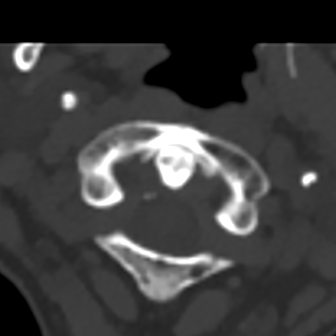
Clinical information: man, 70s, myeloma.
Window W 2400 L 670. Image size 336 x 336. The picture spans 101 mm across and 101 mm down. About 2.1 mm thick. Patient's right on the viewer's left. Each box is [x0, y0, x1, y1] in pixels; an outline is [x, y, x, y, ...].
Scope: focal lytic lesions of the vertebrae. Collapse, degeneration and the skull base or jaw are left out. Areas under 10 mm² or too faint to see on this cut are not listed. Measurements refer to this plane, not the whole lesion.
Transverse CT image centered on the spine, virtual monoenergetic reconstruction at 40 keV; unenhanced low-dose dual-energy scan.
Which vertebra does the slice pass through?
The slice cuts parts of C1 and C2.
Vertebra: [78, 121, 269, 299].
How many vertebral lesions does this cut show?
One osteolytic lesion.
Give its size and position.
- Osteolytic lesion, 1.3 x 0.3 cm, outline [210, 144, 220, 147, 226, 153, 235, 153, 243, 157, 247, 163, 236, 165, 226, 156, 216, 155, 209, 148].